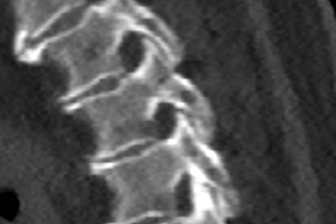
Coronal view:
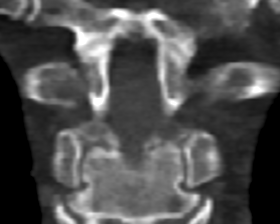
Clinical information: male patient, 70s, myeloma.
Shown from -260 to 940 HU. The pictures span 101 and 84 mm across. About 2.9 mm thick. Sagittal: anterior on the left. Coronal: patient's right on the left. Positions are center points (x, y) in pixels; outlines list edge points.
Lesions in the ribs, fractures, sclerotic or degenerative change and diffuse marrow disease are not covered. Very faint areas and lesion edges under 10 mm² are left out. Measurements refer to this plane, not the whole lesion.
Sagittal and coronal CT close-ups of one vertebra, conventional image; non-contrast, dual-layer spectral CT.
Thoracic spine.
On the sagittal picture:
Focal osteolytic lesion, 8 x 4 mm, at center (92, 48). 7 x 5 mm focal osteolytic lesion, at center (150, 129).
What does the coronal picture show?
Focal osteolytic lesion, 6 x 4 mm, at center (168, 130). 5 x 4 mm focal osteolytic lesion, at center (175, 205).
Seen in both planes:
The lesion at center (150, 129) (sagittal) is the one at center (168, 130) (coronal): 6 mm front to back, 5 mm side to side, 5 mm tall.